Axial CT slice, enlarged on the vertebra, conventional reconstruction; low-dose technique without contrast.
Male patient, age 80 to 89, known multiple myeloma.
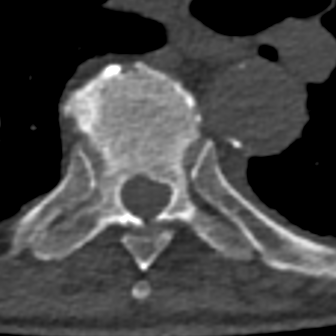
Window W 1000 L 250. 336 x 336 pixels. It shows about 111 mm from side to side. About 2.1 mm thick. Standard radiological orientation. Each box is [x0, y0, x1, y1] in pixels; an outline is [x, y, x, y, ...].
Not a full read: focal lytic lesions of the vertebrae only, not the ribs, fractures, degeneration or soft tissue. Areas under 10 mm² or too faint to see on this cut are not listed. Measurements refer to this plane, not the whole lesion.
Region: thoracic spine.
The slice cuts parts of T6 and T7.
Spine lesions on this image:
No lytic lesion was outlined on this cut.